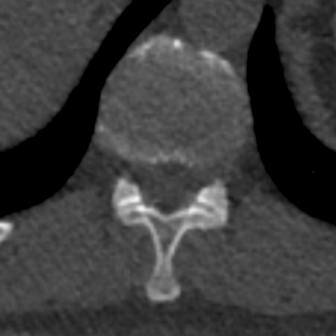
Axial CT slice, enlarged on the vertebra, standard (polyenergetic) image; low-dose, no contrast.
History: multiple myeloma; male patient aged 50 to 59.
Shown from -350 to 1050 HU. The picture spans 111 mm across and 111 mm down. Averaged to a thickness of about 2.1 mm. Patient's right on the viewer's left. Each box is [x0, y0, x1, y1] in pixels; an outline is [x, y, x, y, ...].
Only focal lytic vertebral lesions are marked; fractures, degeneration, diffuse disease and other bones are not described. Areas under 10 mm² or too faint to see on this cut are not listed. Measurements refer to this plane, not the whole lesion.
Thoracic spine.
Levels in the slice: T11 and T12.
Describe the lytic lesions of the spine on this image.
No lytic lesion was outlined on this cut.